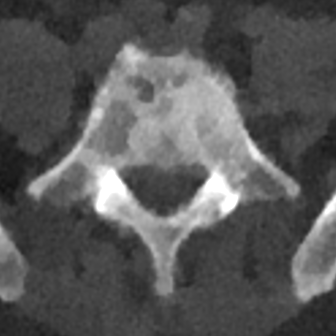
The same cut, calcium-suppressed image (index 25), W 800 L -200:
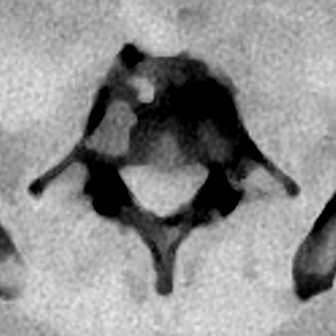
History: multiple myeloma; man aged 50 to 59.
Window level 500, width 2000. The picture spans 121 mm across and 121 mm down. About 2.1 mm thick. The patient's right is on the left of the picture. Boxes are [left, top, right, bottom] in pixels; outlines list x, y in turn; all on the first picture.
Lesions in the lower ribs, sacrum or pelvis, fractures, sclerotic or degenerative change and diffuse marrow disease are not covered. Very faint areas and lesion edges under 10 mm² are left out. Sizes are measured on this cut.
First image: spine CT, axial close-up, virtual monoenergetic reconstruction at 40 keV; low-dose technique without contrast.
The slice lies in the lumbar spine.
This is L5.
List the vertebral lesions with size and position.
11 x 7 mm lytic lesion, seen as 2 separate areas, of which the first was measured, outline [137, 78, 142, 78, 152, 84, 153, 97, 149, 102, 139, 99, 140, 90, 130, 83, 130, 80] and [173, 74, 185, 86].
In all, one lytic lesion on this image.